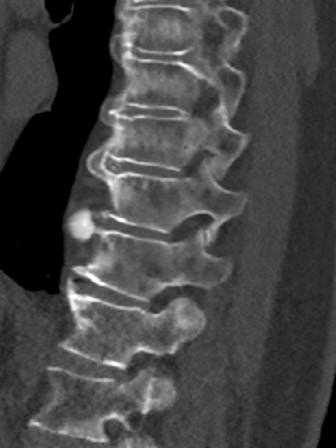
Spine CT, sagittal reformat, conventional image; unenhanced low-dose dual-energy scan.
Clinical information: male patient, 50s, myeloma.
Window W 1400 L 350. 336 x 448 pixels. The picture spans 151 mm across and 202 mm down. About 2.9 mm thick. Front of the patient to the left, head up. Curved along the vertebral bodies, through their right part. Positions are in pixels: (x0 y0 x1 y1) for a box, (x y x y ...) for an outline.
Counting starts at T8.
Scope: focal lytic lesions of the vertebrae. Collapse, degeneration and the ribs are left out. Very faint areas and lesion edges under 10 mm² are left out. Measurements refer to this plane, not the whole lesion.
Levels shown: T8 to L2.
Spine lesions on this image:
11 x 6 mm focal osteolytic lesion, at (149 182 161 205). 7 x 6 mm focal osteolytic lesion, at (147 263 161 277). Focal osteolytic lesion, 4 x 3 mm, at (123 326 131 333).
Total: three focal osteolytic lesions. Largest: 11 x 6 mm.